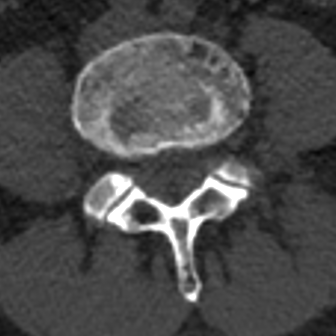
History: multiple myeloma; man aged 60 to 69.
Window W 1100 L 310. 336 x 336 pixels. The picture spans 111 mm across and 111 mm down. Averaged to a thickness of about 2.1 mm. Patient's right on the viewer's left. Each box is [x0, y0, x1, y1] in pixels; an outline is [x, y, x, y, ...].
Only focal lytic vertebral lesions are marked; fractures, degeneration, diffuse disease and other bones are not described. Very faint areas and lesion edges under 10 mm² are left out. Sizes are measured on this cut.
Spine CT, axial close-up, conventional reconstruction; low-dose technique without contrast.
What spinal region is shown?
The slice lies in the lumbar spine.
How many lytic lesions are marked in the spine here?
One focal osteolytic lesion.
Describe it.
- Focal osteolytic lesion, 5 x 4 mm, at [190, 44, 204, 55].